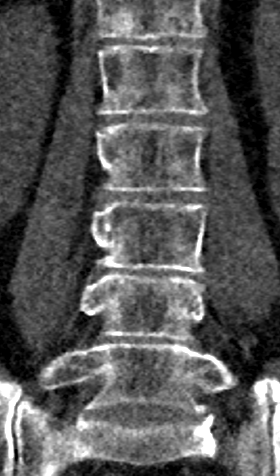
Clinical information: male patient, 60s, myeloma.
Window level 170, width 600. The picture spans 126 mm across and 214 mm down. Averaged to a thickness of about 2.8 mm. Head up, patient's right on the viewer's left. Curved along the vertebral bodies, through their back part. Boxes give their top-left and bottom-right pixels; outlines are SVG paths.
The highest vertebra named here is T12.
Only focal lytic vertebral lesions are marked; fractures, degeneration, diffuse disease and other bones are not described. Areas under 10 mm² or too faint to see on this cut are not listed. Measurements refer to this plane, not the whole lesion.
Coronal reconstruction of a spine CT, conventional reconstruction; unenhanced low-dose dual-energy scan.
The image shows T12 to L5.
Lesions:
- 12 x 7 mm lytic lesion, at x1=104 y1=64 x2=121 y2=89; attenuation near 10 HU.
- 10 x 7 mm lytic lesion, at x1=183 y1=221 x2=198 y2=242; attenuation near 20 HU.
- 21 x 13 mm lytic lesion, outline M149 295L156 298L153 300L154 302H165L163 304L167 306V309L163 313V318H144L139 311L136 313V318L140 320V322L133 324L136 329H127L128 326L122 317L126 314L127 309L132 304L136 303L137 300Z; attenuation near 30 HU.
- 18 x 14 mm lytic lesion, outline M132 365L141 367H150L152 365L158 370L157 376L161 380V385L156 393L151 396L142 394V390L146 391L148 389V386L145 383L136 386L137 393H128L125 391L127 382L132 378L133 371L130 369Z; attenuation near 40 HU.